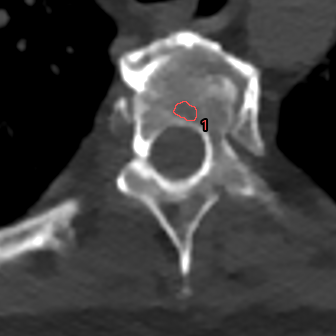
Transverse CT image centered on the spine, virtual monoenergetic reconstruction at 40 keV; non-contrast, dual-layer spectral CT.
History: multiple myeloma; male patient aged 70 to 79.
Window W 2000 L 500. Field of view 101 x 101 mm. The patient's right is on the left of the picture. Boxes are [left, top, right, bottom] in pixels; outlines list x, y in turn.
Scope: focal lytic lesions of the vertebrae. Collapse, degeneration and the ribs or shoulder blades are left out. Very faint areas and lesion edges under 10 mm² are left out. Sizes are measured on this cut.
Region: thoracic spine.
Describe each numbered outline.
1. Osteolytic lesion, 0.7 x 0.4 cm, at [174, 102, 195, 119].